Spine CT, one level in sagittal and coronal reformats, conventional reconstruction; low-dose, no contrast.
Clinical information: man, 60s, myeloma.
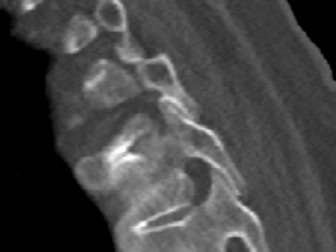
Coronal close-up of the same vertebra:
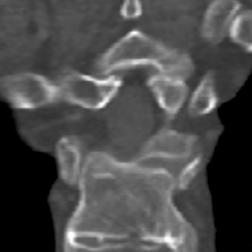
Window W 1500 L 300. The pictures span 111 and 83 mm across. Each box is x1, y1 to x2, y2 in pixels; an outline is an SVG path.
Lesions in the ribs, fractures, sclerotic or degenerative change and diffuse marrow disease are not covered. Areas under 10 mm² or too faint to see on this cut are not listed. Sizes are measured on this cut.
Region: thoracic spine.
The pictures are centered on T5. Neighbors in view: T3, T4, T6 and T7.
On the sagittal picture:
| Label | Size on this cut | Position |
|---|---|---|
| osteolytic lesion | 0.6 x 0.5 cm | x1=102 y1=6 x2=116 y2=21 |
| osteolytic lesion | 0.7 x 0.5 cm | x1=147 y1=64 x2=166 y2=80 |
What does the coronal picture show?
| Label | Size on this cut | Position |
|---|---|---|
| osteolytic lesion | 0.8 x 0.5 cm | outline M77 81L90 83L96 89V96L78 95L74 89Z |
| osteolytic lesion | partly shown | x1=106 y1=248 x2=143 y2=251 |
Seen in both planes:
Sagittal x1=147 y1=64 x2=166 y2=80 matches coronal x1=74 y1=81 x2=96 y2=97; AP 6 mm, transverse 7 mm, craniocaudal 5 mm.